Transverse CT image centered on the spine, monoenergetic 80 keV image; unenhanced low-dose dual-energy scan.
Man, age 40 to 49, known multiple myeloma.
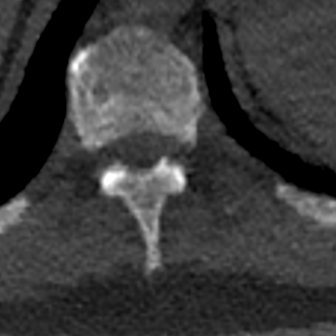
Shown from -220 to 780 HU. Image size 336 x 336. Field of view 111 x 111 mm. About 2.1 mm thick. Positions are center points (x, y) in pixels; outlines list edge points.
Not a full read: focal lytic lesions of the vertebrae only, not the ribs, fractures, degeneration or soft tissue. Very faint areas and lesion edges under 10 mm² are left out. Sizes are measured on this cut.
Region: thoracic spine.
Findings:
Focal lytic lesion, 8 by 5 mm, at center (100, 91).
Focal lytic lesion, 18 by 9 mm, seen as 2 separate areas, of which the first was measured, outline (134, 35) (146, 38) (148, 42) (144, 46) (136, 44) (132, 55) (124, 47) (121, 57) (115, 55) (108, 60) (110, 64) (108, 67) (97, 61) (101, 41) (114, 50) (116, 48) (114, 42) (123, 41) (129, 44) and center (143, 57).